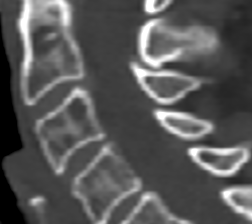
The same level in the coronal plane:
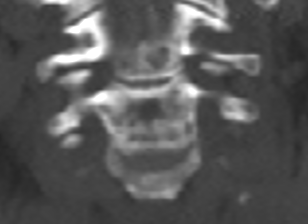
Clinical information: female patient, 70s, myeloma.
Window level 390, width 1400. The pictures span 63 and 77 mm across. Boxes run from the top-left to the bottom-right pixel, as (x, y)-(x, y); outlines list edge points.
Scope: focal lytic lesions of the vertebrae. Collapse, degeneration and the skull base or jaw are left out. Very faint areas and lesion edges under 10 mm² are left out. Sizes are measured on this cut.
Two enlarged CT reformats of a vertebra, sagittal then coronal, standard (polyenergetic) image; non-contrast, dual-layer spectral CT.
The pictures show the cervical spine.
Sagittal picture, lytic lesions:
0.8 x 0.5 cm focal osteolytic lesion, outline (41, 26) (48, 28) (44, 38) (50, 41) (51, 46) (46, 53) (36, 55) (32, 51) (32, 36). 0.9 x 0.5 cm focal osteolytic lesion, outline (75, 99) (86, 107) (86, 119) (90, 124) (87, 133) (68, 113) (68, 106).
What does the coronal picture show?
0.9 x 0.6 cm focal osteolytic lesion, outline (149, 99) (155, 100) (161, 108) (160, 115) (150, 122) (127, 110) (129, 104).
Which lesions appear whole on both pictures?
Sagittal (67, 99)-(90, 133) matches coronal (127, 99)-(161, 122); AP 6 mm, transverse 9 mm, craniocaudal 9 mm.